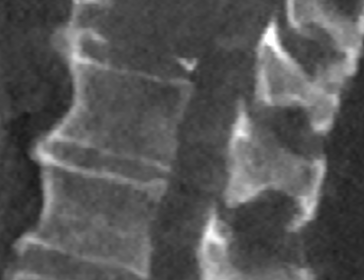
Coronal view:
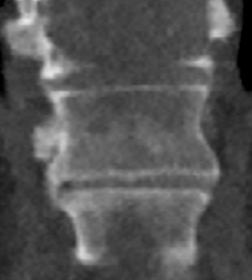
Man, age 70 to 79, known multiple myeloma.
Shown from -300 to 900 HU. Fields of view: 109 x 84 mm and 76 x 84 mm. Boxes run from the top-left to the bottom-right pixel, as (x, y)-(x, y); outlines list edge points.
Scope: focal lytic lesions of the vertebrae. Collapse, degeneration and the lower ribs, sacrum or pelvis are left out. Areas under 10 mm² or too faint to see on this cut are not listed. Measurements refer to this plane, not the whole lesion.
Two enlarged CT reformats of a vertebra, sagittal then coronal, monoenergetic 80 keV image; unenhanced low-dose dual-energy scan.
The pictures show the thoracic and lumbar spine.
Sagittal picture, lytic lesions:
[{"label": "focal osteolytic lesion", "size": "partly shown", "location": "outline (115, 0) (208, 0) (201, 53) (197, 57) (181, 57) (158, 51) (143, 35) (130, 32) (126, 25) (115, 20) (121, 14) (121, 5)"},
{"label": "focal osteolytic lesion", "size": "10 x 8 mm", "location": "outline (133, 118) (140, 119) (137, 134) (144, 139) (138, 151) (128, 144) (125, 137) (112, 132) (114, 127) (126, 126)"},
{"label": "focal osteolytic lesion", "size": "12 x 6 mm", "location": "outline (143, 80) (171, 84) (179, 91) (179, 95) (156, 103) (148, 98) (156, 89) (143, 87)"}]
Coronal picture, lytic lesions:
[{"label": "focal osteolytic lesion", "size": "partly shown", "location": "outline (50, 0) (205, 0) (205, 11) (192, 12) (185, 22) (173, 21) (166, 27) (166, 35) (157, 38) (166, 43) (159, 58) (143, 58) (147, 48) (135, 38) (135, 57) (94, 62) (87, 56) (71, 58) (47, 35) (69, 17) (64, 12) (54, 15)"},
{"label": "focal osteolytic lesion", "size": "10 x 6 mm", "location": "(99, 92)-(130, 112)"}]
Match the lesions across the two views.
The lesion at (141, 80)-(179, 103) (sagittal) is the one at (99, 92)-(130, 112) (coronal): 12 mm front to back, 9 mm side to side, 7 mm tall.